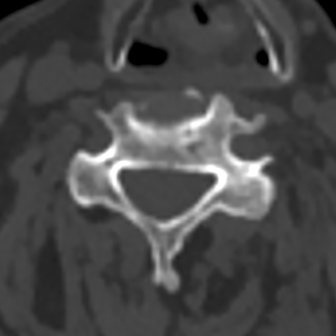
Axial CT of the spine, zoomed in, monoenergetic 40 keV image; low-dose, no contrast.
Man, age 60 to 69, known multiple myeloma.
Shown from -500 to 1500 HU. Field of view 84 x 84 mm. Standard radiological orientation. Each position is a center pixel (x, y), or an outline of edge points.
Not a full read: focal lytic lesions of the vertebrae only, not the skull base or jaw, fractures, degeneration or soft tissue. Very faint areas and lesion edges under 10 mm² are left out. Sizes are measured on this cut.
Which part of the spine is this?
Cervical spine.
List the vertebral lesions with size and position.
No lytic lesion was outlined on this cut.